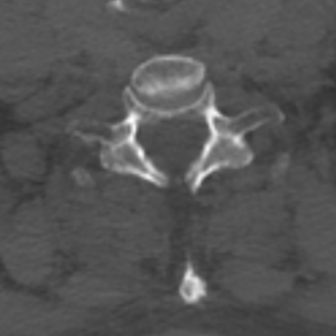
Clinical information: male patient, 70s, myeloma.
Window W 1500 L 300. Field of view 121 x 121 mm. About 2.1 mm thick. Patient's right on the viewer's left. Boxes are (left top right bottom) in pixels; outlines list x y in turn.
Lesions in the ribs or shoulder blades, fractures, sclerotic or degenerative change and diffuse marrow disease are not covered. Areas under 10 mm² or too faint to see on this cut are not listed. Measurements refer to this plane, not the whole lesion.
Spine CT, axial close-up, conventional image; non-contrast, dual-layer spectral CT.
Cervical and thoracic spine.
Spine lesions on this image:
14 by 4 mm lytic lesion, outline (153 63 158 65 180 63 183 69 169 70 166 75 145 72 144 69); mean about 120 HU.